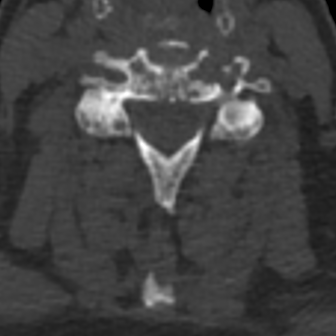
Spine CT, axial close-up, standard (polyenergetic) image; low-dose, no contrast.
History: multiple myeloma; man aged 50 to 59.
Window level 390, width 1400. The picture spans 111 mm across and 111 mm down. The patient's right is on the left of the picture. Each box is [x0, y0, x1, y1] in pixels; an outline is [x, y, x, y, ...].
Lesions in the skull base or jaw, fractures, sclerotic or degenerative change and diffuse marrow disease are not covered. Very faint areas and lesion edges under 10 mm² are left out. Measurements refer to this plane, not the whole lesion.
Region: cervical spine.
The slice cuts parts of C5, C6 and C7.
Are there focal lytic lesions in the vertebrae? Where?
8 x 7 mm focal osteolytic lesion, at [190, 60, 213, 82].
Total: one focal osteolytic lesion.